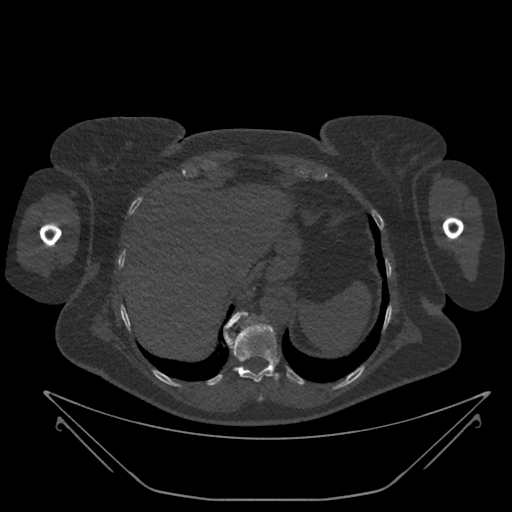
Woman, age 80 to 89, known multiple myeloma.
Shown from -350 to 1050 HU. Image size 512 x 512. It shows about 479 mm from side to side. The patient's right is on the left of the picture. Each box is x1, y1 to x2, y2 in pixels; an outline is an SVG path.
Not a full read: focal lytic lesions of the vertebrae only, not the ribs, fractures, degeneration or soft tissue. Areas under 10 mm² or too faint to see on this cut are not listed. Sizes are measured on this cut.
CT, axial slice, full field of view, standard (polyenergetic) image; non-contrast, dual-layer spectral CT.
Region: thoracic spine.
The slice cuts parts of T11 and T12.
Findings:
No focal lytic lesion is marked on this image.